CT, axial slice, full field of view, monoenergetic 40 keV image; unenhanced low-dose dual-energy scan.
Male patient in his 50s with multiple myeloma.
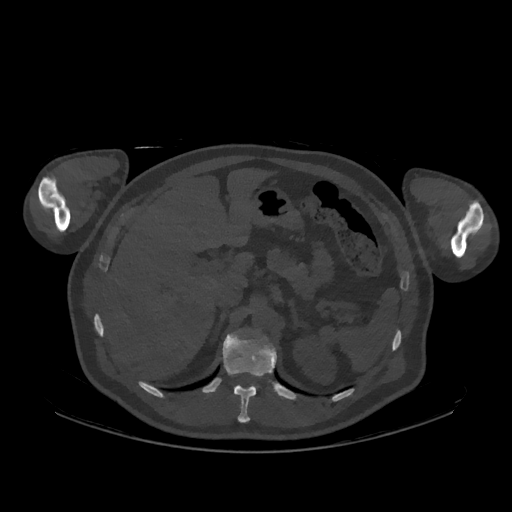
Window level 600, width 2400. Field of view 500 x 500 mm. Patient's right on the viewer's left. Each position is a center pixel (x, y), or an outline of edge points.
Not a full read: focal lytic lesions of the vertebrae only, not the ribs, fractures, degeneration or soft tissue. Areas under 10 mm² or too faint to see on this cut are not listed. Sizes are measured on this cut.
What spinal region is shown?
Thoracic spine.
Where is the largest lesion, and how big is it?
No lytic lesion is recorded on this cut.